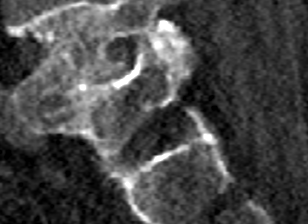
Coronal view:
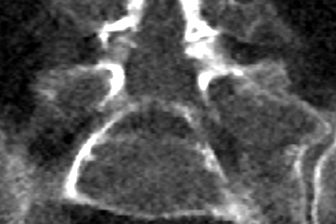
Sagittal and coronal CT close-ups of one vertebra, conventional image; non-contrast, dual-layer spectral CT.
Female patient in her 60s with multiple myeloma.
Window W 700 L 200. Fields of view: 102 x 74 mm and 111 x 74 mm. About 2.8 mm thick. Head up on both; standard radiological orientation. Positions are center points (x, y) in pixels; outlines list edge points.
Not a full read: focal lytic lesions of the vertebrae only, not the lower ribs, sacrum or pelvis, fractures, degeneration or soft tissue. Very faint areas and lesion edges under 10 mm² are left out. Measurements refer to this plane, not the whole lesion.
Lumbar spine.
The pictures are centered on L5. Neighbors in view: L4.
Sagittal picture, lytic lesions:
- Focal osteolytic lesion, 7 by 6 mm, at center (82, 56).
- Focal osteolytic lesion, 13 by 8 mm, at center (143, 92).
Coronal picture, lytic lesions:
- Focal osteolytic lesion, 19 by 8 mm, at center (164, 123).
- Focal osteolytic lesion, 9 by 7 mm, at center (222, 90).
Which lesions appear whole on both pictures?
Sagittal center (143, 92) matches coronal center (222, 90); AP 13 mm, transverse 7 mm, craniocaudal 9 mm.